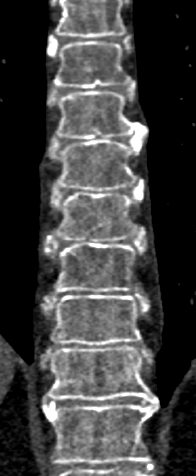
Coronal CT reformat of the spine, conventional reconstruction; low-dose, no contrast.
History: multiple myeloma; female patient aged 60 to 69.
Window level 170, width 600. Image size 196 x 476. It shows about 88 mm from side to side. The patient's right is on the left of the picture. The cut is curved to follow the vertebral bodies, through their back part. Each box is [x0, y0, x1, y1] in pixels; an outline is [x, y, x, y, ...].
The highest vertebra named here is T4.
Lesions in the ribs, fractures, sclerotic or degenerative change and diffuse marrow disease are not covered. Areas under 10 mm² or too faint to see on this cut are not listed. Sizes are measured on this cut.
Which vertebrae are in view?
Vertebrae in view: T4 to L1.
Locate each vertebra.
T4: [55, 0, 125, 37]
T5: [55, 43, 128, 86]
T6: [57, 91, 132, 137]
T7: [59, 142, 134, 189]
T8: [58, 193, 134, 239]
T9: [57, 243, 134, 290]
T10: [52, 296, 138, 343]
T11: [47, 347, 154, 399]
T12: [45, 406, 153, 462]
L1: [60, 470, 151, 475]
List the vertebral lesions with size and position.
- Partly shown osteolytic lesion, at [106, 0, 115, 24].
- 11 by 6 mm osteolytic lesion, at [61, 58, 75, 80].
- 5 by 4 mm osteolytic lesion, at [67, 255, 77, 263].
- 13 by 5 mm osteolytic lesion, at [114, 255, 125, 282].
- 5 by 4 mm osteolytic lesion, at [119, 311, 128, 319].